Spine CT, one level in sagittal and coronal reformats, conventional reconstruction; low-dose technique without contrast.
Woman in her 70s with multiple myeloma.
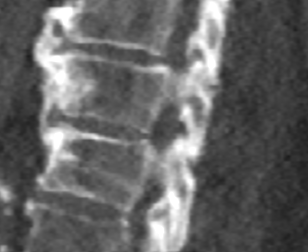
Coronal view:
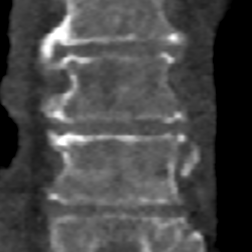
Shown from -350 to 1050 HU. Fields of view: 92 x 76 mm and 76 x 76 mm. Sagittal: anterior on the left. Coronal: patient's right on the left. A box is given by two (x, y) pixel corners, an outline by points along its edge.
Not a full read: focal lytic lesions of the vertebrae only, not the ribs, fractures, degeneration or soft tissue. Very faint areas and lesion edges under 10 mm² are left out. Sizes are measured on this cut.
The pictures show the thoracic spine.
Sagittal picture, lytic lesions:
| Finding | Size | Location |
|---|---|---|
| lytic lesion | partly visible | (128, 0)-(152, 32) |
| lytic lesion | 16 x 12 mm | (89, 61)-(132, 106) |
| lytic lesion | 7 x 4 mm | (76, 171)-(94, 186) |
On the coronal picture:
| Label | Size on this cut | Position |
|---|---|---|
| lytic lesion | 15 x 13 mm | (80, 58)-(123, 106) |
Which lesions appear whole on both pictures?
Sagittal (89, 61)-(132, 106) matches coronal (80, 58)-(123, 106); AP 13 mm, transverse 13 mm, craniocaudal 14 mm.